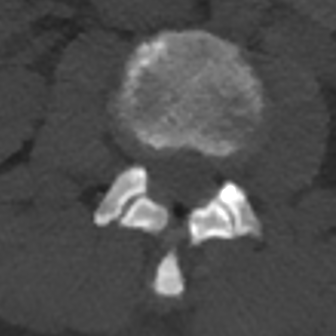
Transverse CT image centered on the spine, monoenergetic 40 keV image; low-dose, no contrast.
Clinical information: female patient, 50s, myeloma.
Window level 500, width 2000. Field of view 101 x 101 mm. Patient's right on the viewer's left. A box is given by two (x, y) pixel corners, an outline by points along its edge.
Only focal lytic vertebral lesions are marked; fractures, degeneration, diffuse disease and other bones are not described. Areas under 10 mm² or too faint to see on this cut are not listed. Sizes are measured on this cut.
Region: lumbar spine.
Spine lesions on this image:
No focal lytic lesion is marked on this image.